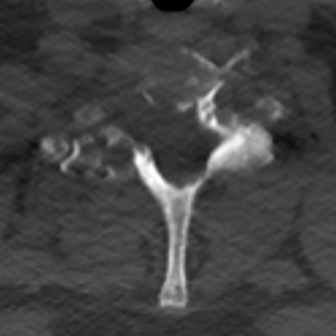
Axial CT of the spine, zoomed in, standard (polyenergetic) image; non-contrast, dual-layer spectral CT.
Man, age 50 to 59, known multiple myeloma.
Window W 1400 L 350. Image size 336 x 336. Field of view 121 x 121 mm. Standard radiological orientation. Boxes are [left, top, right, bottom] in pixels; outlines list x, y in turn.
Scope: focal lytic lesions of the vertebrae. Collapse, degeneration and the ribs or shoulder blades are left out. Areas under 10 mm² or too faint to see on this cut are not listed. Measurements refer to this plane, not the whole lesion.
Region: cervical and thoracic spine.
Levels in the slice: C6, C7 and T1.
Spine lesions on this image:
42 by 36 mm osteolytic lesion, in 2 parts (size of the first), outline [154, 45, 175, 48, 209, 71, 206, 92, 191, 101, 176, 101, 174, 111, 195, 111, 199, 126, 217, 136, 216, 144, 158, 153, 113, 123, 109, 107, 124, 86, 132, 86, 155, 103, 139, 83, 142, 74, 137, 70, 140, 56] and outline [103, 148, 128, 148, 133, 156, 127, 166, 113, 166, 102, 163, 104, 155, 101, 150].